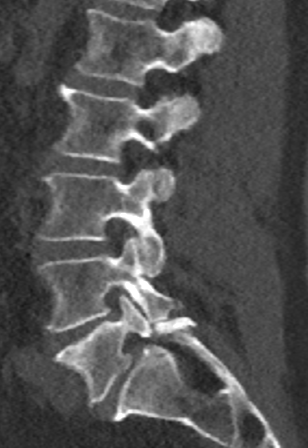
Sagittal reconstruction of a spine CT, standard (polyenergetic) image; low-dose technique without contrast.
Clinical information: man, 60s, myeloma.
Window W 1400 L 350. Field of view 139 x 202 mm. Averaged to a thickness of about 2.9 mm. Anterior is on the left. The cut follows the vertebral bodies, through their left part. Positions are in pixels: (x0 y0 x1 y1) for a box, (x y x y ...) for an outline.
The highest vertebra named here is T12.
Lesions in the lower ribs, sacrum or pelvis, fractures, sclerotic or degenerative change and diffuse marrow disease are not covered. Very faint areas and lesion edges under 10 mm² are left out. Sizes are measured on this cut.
Vertebrae in view: T12 to L5.
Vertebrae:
T12: (115 0 199 9)
L1: (76 8 223 105)
L2: (54 85 198 196)
L3: (39 169 164 276)
L4: (39 237 179 331)
L5: (56 296 150 402)
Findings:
1.3 x 0.8 cm focal lytic lesion, at (111 41 127 69); mean about 0 HU.
0.6 x 0.3 cm focal lytic lesion, at (89 181 99 190).
0.8 x 0.3 cm focal lytic lesion, at (76 264 88 279).